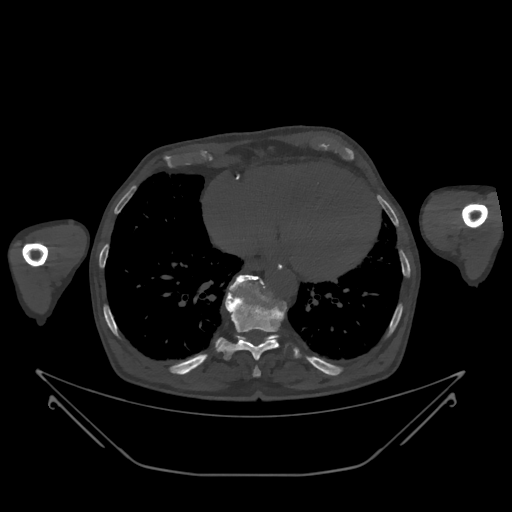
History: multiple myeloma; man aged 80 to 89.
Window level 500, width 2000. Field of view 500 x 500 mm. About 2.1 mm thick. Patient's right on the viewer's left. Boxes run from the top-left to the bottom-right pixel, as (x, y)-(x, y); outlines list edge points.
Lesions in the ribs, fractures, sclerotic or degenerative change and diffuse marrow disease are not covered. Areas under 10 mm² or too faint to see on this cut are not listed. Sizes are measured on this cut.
Transverse CT image of the body, virtual monoenergetic reconstruction at 40 keV; low-dose technique without contrast.
The slice lies in the thoracic spine.
The vertebra's cross-section is at (220, 293)-(283, 359).
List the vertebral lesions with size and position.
No lytic lesion is recorded on this cut.